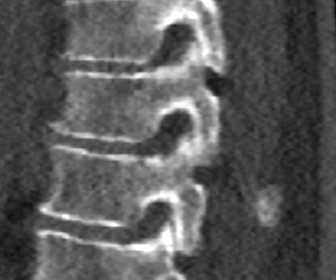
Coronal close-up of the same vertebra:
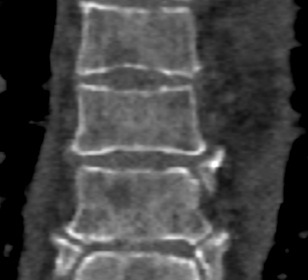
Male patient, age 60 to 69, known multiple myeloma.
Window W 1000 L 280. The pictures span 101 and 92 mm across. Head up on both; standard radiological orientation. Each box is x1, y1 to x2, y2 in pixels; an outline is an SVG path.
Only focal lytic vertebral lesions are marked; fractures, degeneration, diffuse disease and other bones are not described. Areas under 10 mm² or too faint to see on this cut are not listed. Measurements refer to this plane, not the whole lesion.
Two enlarged CT reformats of a vertebra, sagittal then coronal, standard (polyenergetic) image; unenhanced low-dose dual-energy scan.
The pictures show the thoracic spine.
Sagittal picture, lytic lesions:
Partly shown lytic lesion, at x1=72 y1=0 x2=87 y2=19. Lytic lesion, 10 x 4 mm, at x1=110 y1=79 x2=143 y2=93. 12 x 6 mm lytic lesion, at x1=55 y1=172 x2=78 y2=209. Lytic lesion, partly shown, at x1=76 y1=268 x2=106 y2=279.
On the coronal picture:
10 x 8 mm lytic lesion, at x1=105 y1=40 x2=136 y2=66. 7 x 5 mm lytic lesion, at x1=170 y1=91 x2=188 y2=107. 8 x 7 mm lytic lesion, at x1=105 y1=182 x2=130 y2=208.
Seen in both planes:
The lesion at x1=110 y1=79 x2=143 y2=93 (sagittal) is the one at x1=170 y1=91 x2=188 y2=107 (coronal): 10 mm front to back, 6 mm side to side, 5 mm tall.